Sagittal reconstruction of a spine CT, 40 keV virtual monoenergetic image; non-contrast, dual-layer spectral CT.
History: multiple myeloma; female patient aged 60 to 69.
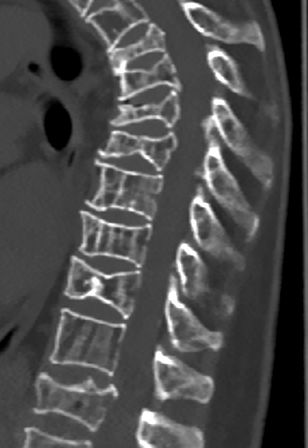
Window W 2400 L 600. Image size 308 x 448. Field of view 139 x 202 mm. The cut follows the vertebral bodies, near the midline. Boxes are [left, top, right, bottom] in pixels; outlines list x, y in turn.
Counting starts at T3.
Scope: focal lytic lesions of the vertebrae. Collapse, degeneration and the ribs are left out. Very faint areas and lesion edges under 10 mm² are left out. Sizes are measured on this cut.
Levels shown: T3 to L2.
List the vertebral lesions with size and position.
[{"label": "osteolytic lesion", "size": "16 mm", "location": "seen as 2 separate areas, of which the first was measured, outline [104, 12, 115, 12, 122, 19, 129, 22, 125, 27, 113, 31, 115, 34, 113, 40, 94, 18] and [126, 2, 141, 17]"},
{"label": "osteolytic lesion", "size": "6 mm", "location": "seen as 2 separate areas, of which the first was measured, [128, 74, 138, 87] and [161, 72, 171, 79]"},
{"label": "osteolytic lesion", "size": "8 mm", "location": "[161, 102, 173, 119]"},
{"label": "osteolytic lesion", "size": "12 mm", "location": "seen as 2 separate areas, of which the first was measured, [153, 139, 171, 157] and [126, 139, 134, 146]"},
{"label": "osteolytic lesion", "size": "9 mm", "location": "seen as 3 separate areas, of which the first was measured, [124, 176, 139, 193], [107, 169, 113, 182] and [105, 193, 112, 203]"},
{"label": "osteolytic lesion", "size": "8 mm", "location": "seen as 3 separate areas, of which the first was measured, [113, 241, 128, 254], [137, 230, 147, 251] and [87, 236, 94, 250]"},
{"label": "osteolytic lesion", "size": "11 mm", "location": "seen as 2 separate areas, of which the first was measured, [103, 279, 117, 300] and [74, 273, 90, 293]"},
{"label": "osteolytic lesion", "size": "20 mm", "location": "seen as 3 separate areas, of which the first was measured, outline [76, 319, 83, 320, 84, 324, 80, 327, 80, 333, 73, 338, 71, 346, 61, 357, 59, 355, 59, 349, 62, 342, 69, 334, 66, 325], [81, 331, 93, 357] and [113, 328, 119, 336]"},
{"label": "osteolytic lesion", "size": "5 mm", "location": "[42, 385, 47, 396]"},
{"label": "osteolytic lesion", "size": "4 mm", "location": "[73, 401, 81, 409]"}]